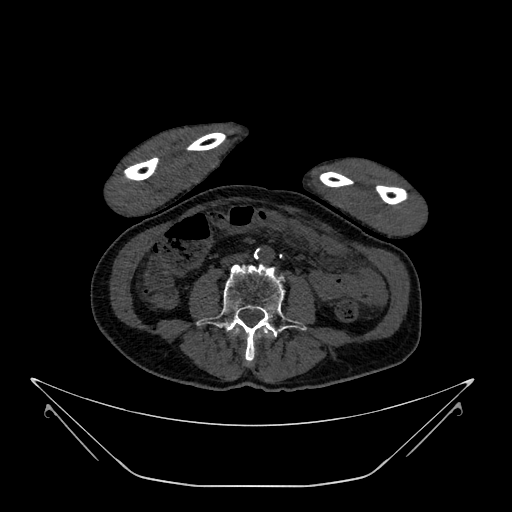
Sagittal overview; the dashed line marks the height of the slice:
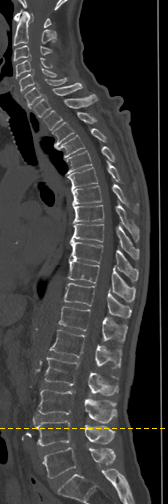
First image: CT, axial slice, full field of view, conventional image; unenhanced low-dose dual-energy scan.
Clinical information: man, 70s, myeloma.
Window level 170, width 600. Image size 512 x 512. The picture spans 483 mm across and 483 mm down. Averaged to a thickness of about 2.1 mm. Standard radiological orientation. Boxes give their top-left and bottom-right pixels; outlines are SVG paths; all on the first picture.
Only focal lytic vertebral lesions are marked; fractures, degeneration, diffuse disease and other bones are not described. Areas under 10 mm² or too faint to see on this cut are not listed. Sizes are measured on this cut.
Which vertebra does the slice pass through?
The slice passes through L4.
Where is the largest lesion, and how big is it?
No lytic lesion was outlined on this cut.